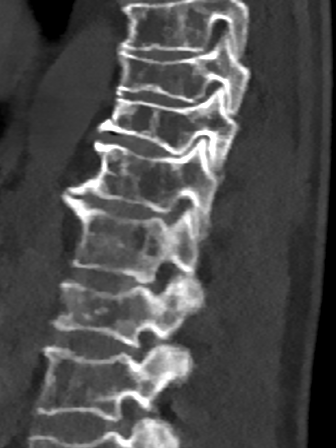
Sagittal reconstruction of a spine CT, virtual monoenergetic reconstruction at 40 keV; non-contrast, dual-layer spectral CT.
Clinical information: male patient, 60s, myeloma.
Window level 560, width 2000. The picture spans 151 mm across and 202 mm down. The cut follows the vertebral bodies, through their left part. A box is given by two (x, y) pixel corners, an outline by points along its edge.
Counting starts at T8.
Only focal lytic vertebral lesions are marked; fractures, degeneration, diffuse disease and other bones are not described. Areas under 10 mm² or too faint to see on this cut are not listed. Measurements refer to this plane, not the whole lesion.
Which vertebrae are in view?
Vertebrae in view: T8 to L3.
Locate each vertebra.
T8: (121, 0)-(248, 55)
T9: (116, 34)-(249, 112)
T10: (99, 89)-(237, 167)
T11: (69, 140)-(217, 235)
T12: (63, 195)-(202, 306)
L1: (54, 276)-(194, 346)
L2: (37, 344)-(187, 444)
L3: (28, 417)-(168, 447)
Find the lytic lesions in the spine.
2.2 x 1.6 cm lytic lesion, in 2 parts (size of the first), (134, 10)-(176, 46) and (186, 8)-(204, 36).
3.4 x 1.4 cm lytic lesion, outline (131, 60) (154, 66) (160, 73) (172, 66) (180, 68) (183, 65) (188, 65) (191, 67) (192, 78) (200, 77) (202, 83) (196, 93) (190, 96) (184, 94) (181, 87) (184, 80) (180, 76) (175, 82) (171, 82) (168, 88) (164, 88) (155, 82) (138, 83) (132, 80) (130, 76) (132, 68) (129, 63).
1.8 x 1.5 cm lytic lesion, in 2 parts (size of the first), (156, 111)-(195, 146) and (119, 106)-(152, 130).
0.7 x 0.5 cm lytic lesion, at (210, 117)-(224, 127).
3.0 x 1.9 cm lytic lesion, in 2 parts (size of the first), outline (144, 161) (151, 167) (158, 163) (162, 171) (167, 165) (168, 169) (174, 171) (178, 176) (184, 174) (184, 166) (187, 164) (197, 164) (198, 171) (193, 181) (175, 189) (169, 198) (154, 202) (140, 194) (138, 185) (140, 175) (131, 169) and (106, 161)-(121, 194).
1.1 x 0.7 cm lytic lesion, in 2 parts (size of the first), (90, 218)-(113, 232) and (86, 240)-(94, 253).
1.1 x 0.6 cm lytic lesion, in 2 parts (size of the first), (134, 227)-(146, 250) and (149, 248)-(157, 254).
2.2 x 1.4 cm lytic lesion, at (86, 296)-(128, 326).
4.1 x 2.1 cm lytic lesion, in 2 parts (size of the first), outline (63, 360) (72, 360) (76, 368) (68, 380) (68, 388) (71, 390) (80, 389) (87, 383) (95, 386) (97, 381) (103, 378) (102, 370) (108, 369) (115, 362) (126, 367) (125, 375) (133, 381) (135, 386) (113, 385) (111, 389) (101, 392) (87, 384) (82, 404) (73, 403) (73, 400) (79, 396) (78, 392) (63, 392) (61, 394) (63, 400) (58, 406) (47, 406) (47, 399) (56, 395) (54, 372) and (101, 404)-(113, 412).
Partly shown lytic lesion, at (97, 443)-(113, 447).